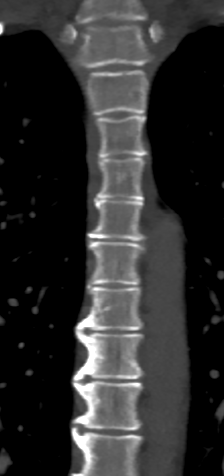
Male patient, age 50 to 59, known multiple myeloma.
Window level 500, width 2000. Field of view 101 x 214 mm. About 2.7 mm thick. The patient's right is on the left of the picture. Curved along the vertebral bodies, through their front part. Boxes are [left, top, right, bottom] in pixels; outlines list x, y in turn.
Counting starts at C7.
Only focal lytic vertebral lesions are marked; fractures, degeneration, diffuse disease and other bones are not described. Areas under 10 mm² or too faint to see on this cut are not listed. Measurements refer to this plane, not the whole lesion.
Coronal CT reformat of the spine, monoenergetic 40 keV image; low-dose technique without contrast.
Vertebrae in view: C7 to T10.
Lesions:
Focal lytic lesion, 8 x 5 mm, at [112, 396, 122, 413].
Summary: one focal lytic lesion.